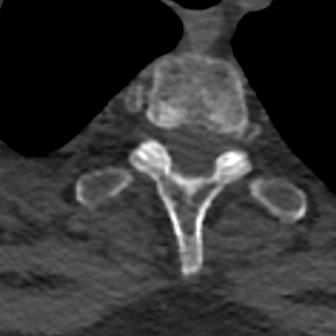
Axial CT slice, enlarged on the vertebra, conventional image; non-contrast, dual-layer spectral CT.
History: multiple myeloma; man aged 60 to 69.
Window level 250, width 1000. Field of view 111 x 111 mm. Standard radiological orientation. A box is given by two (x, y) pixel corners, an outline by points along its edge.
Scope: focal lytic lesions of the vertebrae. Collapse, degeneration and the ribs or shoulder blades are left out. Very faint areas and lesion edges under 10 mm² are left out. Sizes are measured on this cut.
Region: thoracic spine.
The vertebra's cross-section is at (129, 52)-(250, 274).
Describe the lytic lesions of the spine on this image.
No lytic lesion is recorded on this cut.